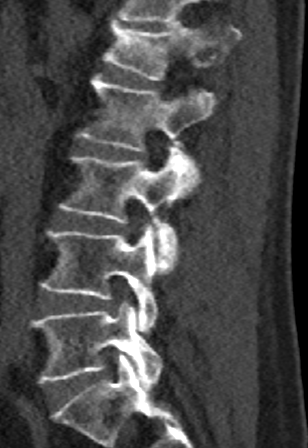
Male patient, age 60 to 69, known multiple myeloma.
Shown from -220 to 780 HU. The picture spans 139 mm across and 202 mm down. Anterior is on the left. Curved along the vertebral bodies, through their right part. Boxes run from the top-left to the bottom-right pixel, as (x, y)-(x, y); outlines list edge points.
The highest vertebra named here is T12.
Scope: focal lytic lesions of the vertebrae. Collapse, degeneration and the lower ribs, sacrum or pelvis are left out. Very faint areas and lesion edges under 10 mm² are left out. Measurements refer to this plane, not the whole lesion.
Sagittal reconstruction of a spine CT, conventional image; low-dose technique without contrast.
Vertebrae in view: T12 to L5.
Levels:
T12: (118, 0)-(200, 23); L1: (103, 20)-(241, 79); L2: (78, 77)-(215, 150); L3: (60, 146)-(198, 271); L4: (41, 225)-(159, 332); L5: (32, 302)-(162, 387)
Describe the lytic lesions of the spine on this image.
- 5 by 3 mm lytic lesion, at (106, 190)-(116, 197).
- 14 by 8 mm lytic lesion, at (79, 250)-(99, 278).
- 7 by 4 mm lytic lesion, at (77, 357)-(90, 366).